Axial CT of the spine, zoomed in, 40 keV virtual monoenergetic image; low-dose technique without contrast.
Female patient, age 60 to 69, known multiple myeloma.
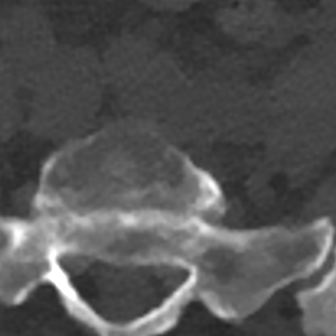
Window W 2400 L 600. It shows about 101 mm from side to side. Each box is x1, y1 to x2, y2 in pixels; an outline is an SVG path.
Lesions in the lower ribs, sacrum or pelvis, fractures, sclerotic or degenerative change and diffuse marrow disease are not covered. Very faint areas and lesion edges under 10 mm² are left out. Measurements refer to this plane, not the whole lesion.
Lumbar spine.
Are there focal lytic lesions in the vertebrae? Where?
No lytic lesion was outlined on this cut.